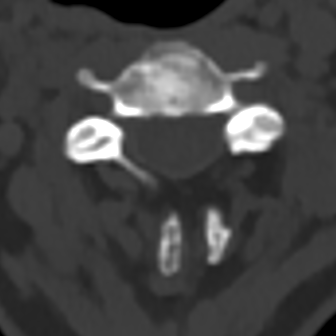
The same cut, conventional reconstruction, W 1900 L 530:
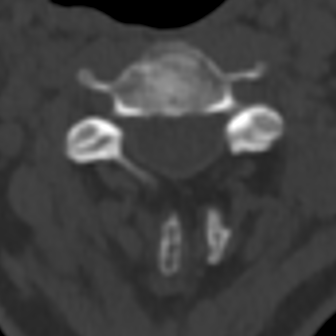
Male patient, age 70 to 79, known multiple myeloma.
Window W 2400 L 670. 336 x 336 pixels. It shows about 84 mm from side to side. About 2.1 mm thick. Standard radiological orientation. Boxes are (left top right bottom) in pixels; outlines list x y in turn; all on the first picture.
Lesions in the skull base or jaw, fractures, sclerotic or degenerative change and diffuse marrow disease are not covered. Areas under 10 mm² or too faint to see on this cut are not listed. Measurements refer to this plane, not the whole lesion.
First image: transverse CT image centered on the spine, 40 keV virtual monoenergetic image; non-contrast, dual-layer spectral CT.
Cervical spine.
Recorded lesions:
No lytic lesion was outlined on this cut.